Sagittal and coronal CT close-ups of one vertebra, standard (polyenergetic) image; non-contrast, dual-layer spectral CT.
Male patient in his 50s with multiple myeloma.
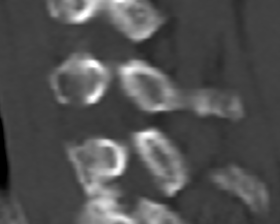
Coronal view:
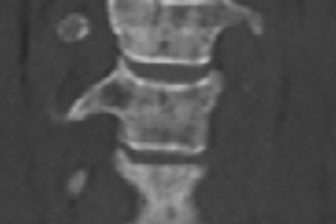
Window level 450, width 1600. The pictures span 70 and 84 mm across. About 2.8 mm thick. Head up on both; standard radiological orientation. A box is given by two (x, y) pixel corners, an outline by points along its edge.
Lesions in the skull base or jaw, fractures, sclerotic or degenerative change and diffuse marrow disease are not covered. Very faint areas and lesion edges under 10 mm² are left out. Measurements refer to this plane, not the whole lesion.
The pictures show the cervical spine.
The pictures are centered on C4. Neighbors in view: C3, C5 and C6.
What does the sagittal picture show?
Osteolytic lesion, 5 x 3 mm, at (58, 76)-(68, 95).
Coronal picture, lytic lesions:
Osteolytic lesion, 7 x 5 mm, at (102, 86)-(130, 105).
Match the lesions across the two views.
Sagittal (58, 76)-(68, 95) matches coronal (102, 86)-(130, 105); AP 3 mm, transverse 7 mm, craniocaudal 5 mm.